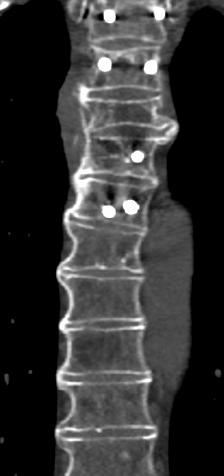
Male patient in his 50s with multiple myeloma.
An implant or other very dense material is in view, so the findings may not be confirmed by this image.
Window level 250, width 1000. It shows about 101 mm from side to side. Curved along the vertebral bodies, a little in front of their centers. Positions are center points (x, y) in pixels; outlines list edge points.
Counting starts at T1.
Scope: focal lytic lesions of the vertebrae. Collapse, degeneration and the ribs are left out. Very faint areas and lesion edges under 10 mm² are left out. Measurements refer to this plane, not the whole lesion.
Coronal reconstruction of a spine CT, standard (polyenergetic) image; low-dose technique without contrast.
The image shows T1 to T10.
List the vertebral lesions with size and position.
[{"label": "lytic lesion", "size": "8 x 6 mm", "location": "center (153, 29)"},
{"label": "lytic lesion", "size": "18 x 8 mm", "location": "center (132, 113)"},
{"label": "lytic lesion", "size": "6 x 4 mm", "location": "center (85, 283)"},
{"label": "lytic lesion", "size": "22 x 14 mm", "location": "center (97, 350)"},
{"label": "lytic lesion", "size": "8 x 4 mm", "location": "center (88, 405)"}]